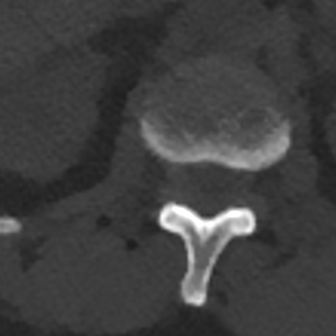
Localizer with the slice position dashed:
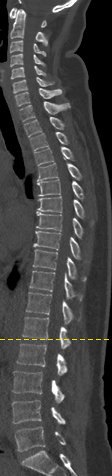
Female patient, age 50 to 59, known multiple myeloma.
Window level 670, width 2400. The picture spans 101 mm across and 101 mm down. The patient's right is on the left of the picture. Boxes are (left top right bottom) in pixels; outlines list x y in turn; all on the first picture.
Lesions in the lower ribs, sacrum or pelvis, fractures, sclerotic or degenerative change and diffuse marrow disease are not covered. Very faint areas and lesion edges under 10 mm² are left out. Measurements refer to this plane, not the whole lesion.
First image: axial CT slice, enlarged on the vertebra, monoenergetic 40 keV image; low-dose technique without contrast.
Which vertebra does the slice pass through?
This is L1.
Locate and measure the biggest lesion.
No lytic lesion is recorded on this cut.